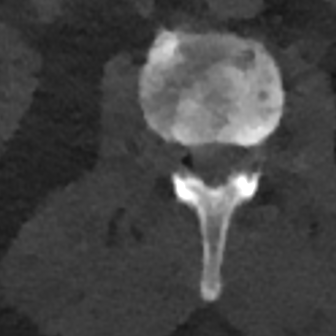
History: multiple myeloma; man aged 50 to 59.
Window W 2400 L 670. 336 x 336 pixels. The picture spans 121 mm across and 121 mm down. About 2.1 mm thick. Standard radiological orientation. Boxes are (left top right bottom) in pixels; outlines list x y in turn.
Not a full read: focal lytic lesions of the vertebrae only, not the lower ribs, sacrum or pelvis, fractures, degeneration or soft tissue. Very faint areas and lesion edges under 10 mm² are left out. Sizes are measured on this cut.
Axial CT of the spine, zoomed in, 40 keV virtual monoenergetic image; unenhanced low-dose dual-energy scan.
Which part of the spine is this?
Region: lumbar spine.
Vertebra: (138 30 284 299).
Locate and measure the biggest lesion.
- Focal lytic lesion, 0.8 x 0.5 cm, at (234 51 254 68).